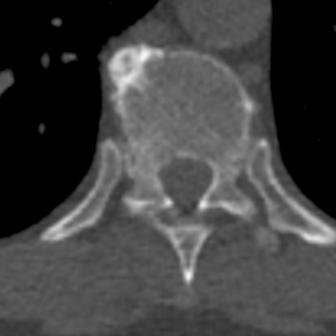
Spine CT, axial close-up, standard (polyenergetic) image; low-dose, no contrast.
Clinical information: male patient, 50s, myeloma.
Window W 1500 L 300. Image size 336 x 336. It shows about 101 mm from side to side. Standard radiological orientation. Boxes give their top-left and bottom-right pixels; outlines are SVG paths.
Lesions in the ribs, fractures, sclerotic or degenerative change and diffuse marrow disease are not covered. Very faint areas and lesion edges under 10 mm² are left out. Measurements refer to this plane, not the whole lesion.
Thoracic spine.
The slice cuts parts of T9 and T10.
T10 lies at x1=108 y1=45 x2=273 y2=246.
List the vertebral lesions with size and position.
No lytic lesion was outlined on this cut.